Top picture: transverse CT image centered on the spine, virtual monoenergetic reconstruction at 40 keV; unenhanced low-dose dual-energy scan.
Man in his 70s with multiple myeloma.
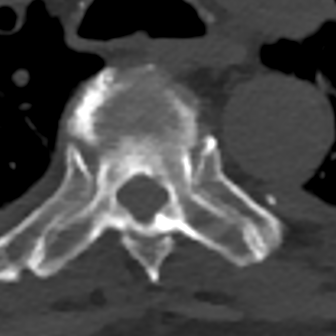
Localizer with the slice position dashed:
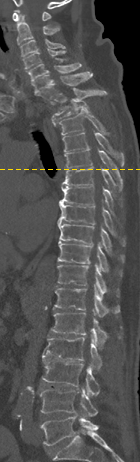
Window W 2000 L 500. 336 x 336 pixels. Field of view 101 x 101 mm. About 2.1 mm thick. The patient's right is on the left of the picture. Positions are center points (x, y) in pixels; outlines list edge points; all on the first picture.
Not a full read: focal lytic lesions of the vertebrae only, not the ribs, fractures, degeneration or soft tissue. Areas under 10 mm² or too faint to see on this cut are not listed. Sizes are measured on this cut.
The slice cuts parts of T5 and T6.
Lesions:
No focal lytic lesion is marked on this image.